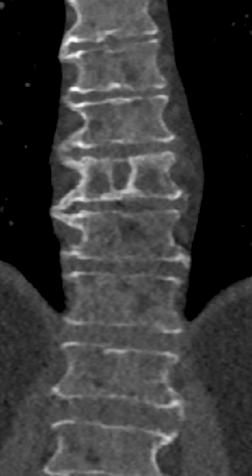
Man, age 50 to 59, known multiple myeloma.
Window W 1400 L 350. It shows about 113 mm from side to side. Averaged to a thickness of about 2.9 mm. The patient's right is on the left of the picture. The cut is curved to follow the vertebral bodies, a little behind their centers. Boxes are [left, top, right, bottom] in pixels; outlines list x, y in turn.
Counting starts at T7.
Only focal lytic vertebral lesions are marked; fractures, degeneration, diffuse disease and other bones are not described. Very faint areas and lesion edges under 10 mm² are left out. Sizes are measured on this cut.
Coronal reconstruction of a spine CT, conventional reconstruction; low-dose technique without contrast.
Levels shown: T7 to L2.
Recorded lesions:
| Finding | Size | Location |
|---|---|---|
| lytic lesion | 11 by 6 mm | [121, 62, 137, 83] |
| lytic lesion | 8 by 6 mm | [89, 120, 102, 134] |
| lytic lesion | 15 by 11 mm | in 3 parts (size of the first), outline [144, 167, 151, 167, 154, 169, 157, 174, 156, 179, 163, 188, 163, 193, 153, 192, 138, 187, 136, 183, 146, 172], outline [124, 162, 127, 163, 129, 167, 126, 174, 126, 180, 121, 187, 117, 188, 114, 185, 114, 167, 117, 164] and [90, 171, 109, 193] |
| lytic lesion | 13 by 10 mm | outline [123, 220, 132, 220, 139, 223, 139, 226, 143, 229, 145, 238, 137, 241, 123, 241, 119, 228] |
| lytic lesion | 11 by 6 mm | [151, 243, 174, 257] |
| lytic lesion | 6 by 4 mm | [82, 275, 93, 284] |
| lytic lesion | 7 by 5 mm | [116, 280, 130, 291] |
| lytic lesion | 10 by 7 mm | [133, 295, 150, 314] |
| lytic lesion | 5 by 4 mm | [155, 280, 165, 288] |
| lytic lesion | 7 by 6 mm | [85, 449, 98, 463] |